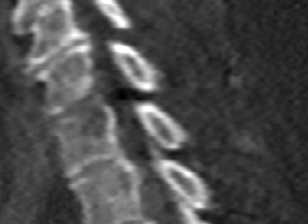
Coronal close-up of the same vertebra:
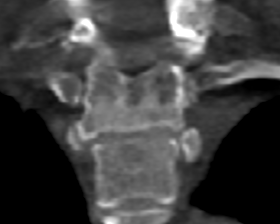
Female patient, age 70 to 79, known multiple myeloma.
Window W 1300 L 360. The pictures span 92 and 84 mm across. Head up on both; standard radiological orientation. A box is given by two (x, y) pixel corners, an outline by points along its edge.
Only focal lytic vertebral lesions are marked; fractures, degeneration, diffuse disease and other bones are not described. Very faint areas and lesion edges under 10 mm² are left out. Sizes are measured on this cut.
Two enlarged CT reformats of a vertebra, sagittal then coronal, standard (polyenergetic) image; unenhanced low-dose dual-energy scan.
Cervical and thoracic spine.
The pictures are centered on T1. Neighbors in view: C5, C6, C7, T2 and T3.
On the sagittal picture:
No lytic lesion was outlined on this cut.
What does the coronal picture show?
No lytic lesion is recorded on this cut.